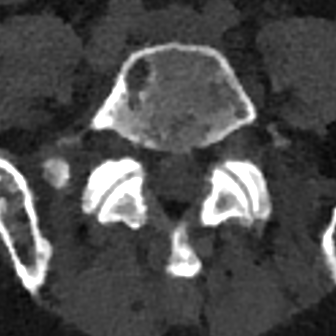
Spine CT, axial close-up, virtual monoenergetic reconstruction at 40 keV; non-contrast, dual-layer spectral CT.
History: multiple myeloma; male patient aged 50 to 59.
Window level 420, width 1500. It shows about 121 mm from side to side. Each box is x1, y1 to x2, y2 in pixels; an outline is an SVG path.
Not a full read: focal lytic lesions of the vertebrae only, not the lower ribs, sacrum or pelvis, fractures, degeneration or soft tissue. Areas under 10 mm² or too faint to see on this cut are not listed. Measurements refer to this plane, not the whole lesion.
The slice lies in the lumbar spine.
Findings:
[{"label": "lytic lesion", "size": "1.8 x 0.8 cm", "location": "x1=126 y1=59 x2=149 y2=108"}]